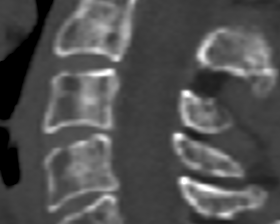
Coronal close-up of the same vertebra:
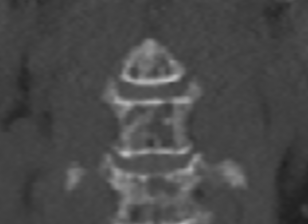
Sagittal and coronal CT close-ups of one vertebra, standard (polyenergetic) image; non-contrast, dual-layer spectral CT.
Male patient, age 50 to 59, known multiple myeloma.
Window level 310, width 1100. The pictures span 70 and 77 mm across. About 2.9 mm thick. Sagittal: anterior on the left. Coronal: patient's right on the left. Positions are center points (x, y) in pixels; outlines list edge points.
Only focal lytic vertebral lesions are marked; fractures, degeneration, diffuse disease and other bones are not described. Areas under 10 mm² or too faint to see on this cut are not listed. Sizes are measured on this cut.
The pictures show the cervical spine.
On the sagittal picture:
12 by 5 mm focal osteolytic lesion, outline (67, 76) (73, 76) (79, 83) (71, 95) (74, 115) (54, 120) (57, 99) (66, 94) (64, 80). Focal osteolytic lesion, 12 by 5 mm, outline (63, 148) (67, 150) (63, 174) (75, 188) (57, 196) (53, 157). Focal osteolytic lesion, partly visible, at center (87, 217).
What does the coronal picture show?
14 by 10 mm focal osteolytic lesion, seen as 2 separate areas, of which the first was measured, outline (166, 103) (172, 105) (172, 111) (163, 122) (172, 129) (175, 145) (155, 144) (152, 148) (143, 144) (136, 148) (131, 140) (135, 126) (147, 125) (154, 110) and center (135, 114). Focal osteolytic lesion, partly visible, seen as 2 separate areas, outline (134, 204) (141, 205) (147, 211) (155, 207) (174, 207) (176, 218) (160, 223) (150, 220) (131, 223) (130, 207) and outline (152, 173) (159, 173) (177, 184) (179, 191) (173, 195) (161, 191) (151, 193) (146, 187) (146, 180).